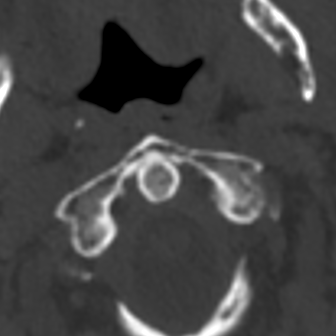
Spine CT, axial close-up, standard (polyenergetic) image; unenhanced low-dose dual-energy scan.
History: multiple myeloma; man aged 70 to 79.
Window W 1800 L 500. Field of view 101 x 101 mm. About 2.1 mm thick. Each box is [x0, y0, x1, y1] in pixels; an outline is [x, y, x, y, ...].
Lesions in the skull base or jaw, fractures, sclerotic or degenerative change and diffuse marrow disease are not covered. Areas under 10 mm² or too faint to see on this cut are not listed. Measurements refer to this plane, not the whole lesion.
Levels in the slice: C1 and C2.
Vertebra: [55, 133, 279, 276].
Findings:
No lytic lesion is recorded on this cut.